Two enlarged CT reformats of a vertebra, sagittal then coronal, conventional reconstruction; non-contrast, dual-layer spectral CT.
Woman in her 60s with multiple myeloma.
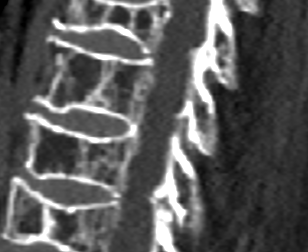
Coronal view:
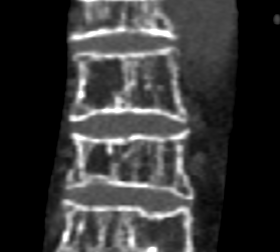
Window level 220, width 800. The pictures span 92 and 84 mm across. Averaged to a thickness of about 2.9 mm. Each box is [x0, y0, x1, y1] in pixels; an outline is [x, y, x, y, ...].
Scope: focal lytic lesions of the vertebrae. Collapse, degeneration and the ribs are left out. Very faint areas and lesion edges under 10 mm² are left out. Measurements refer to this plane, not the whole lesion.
Region: thoracic spine.
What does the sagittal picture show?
| Label | Size on this cut | Position |
|---|---|---|
| osteolytic lesion | 9 by 4 mm | seen as 3 separate areas, of which the first was measured, outline [143, 9, 149, 13, 148, 34, 145, 38, 137, 35, 137, 13], [108, 6, 130, 24] and [85, 0, 103, 22] |
| osteolytic lesion | 18 by 12 mm, about -10 HU inside | seen as 2 separate areas, of which the first was measured, outline [65, 49, 72, 55, 81, 54, 99, 61, 100, 71, 97, 81, 82, 99, 68, 100, 60, 106, 56, 103, 59, 83, 62, 81, 70, 85, 75, 81, 69, 73, 69, 62, 62, 52] and outline [123, 65, 139, 66, 125, 112, 118, 110, 114, 104, 114, 96, 118, 89, 114, 76] |
| osteolytic lesion | 16 by 13 mm, about -40 HU inside | seen as 3 separate areas, of which the first was measured, outline [42, 129, 77, 140, 77, 160, 73, 172, 64, 171, 60, 165, 41, 172, 37, 172, 33, 167, 36, 149, 42, 140], [88, 145, 103, 159] and [100, 172, 113, 182] |
| osteolytic lesion | 9 by 7 mm, about -30 HU inside | seen as 2 separate areas, of which the first was measured, outline [56, 210, 76, 218, 77, 226, 64, 240, 56, 237, 59, 229, 59, 223, 53, 214] and outline [36, 206, 38, 231, 28, 234, 20, 232, 17, 229, 20, 219, 30, 208] |
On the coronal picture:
| Label | Size on this cut | Position |
|---|---|---|
| osteolytic lesion | 19 by 7 mm, about 40 HU inside | outline [119, 1, 138, 7, 142, 14, 135, 15, 129, 21, 127, 13, 123, 11, 113, 26, 100, 26, 90, 30, 83, 27, 83, 22, 105, 20, 108, 17, 109, 4] |
| osteolytic lesion | 16 by 11 mm, about -30 HU inside | seen as 3 separate areas, of which the first was measured, outline [107, 59, 116, 59, 120, 62, 124, 82, 115, 91, 110, 102, 104, 106, 86, 104, 83, 100, 89, 81, 89, 65, 94, 61], outline [156, 55, 166, 59, 169, 88, 175, 108, 173, 111, 164, 108, 157, 100, 157, 93, 162, 87, 155, 84, 151, 73, 154, 65, 152, 57] and outline [138, 75, 145, 82, 143, 88, 153, 94, 152, 106, 142, 106, 135, 101] |
| osteolytic lesion | 15 by 10 mm, about -40 HU inside | seen as 3 separate areas, of which the first was measured, outline [97, 145, 102, 145, 109, 155, 127, 147, 119, 155, 123, 161, 130, 164, 129, 180, 123, 180, 119, 176, 116, 161, 111, 164, 106, 174, 86, 169, 86, 158], outline [167, 142, 172, 144, 175, 154, 173, 179, 169, 184, 165, 184, 164, 177, 164, 144] and outline [144, 148, 153, 153, 153, 161, 150, 164, 149, 178, 139, 180, 138, 170, 141, 167, 141, 151] |
| osteolytic lesion | partly visible, about 0 HU inside | seen as 2 separate areas, outline [179, 215, 182, 216, 184, 233, 182, 251, 157, 251, 157, 244, 154, 242, 144, 245, 138, 243, 135, 220, 162, 221, 166, 217] and outline [89, 214, 94, 216, 98, 226, 95, 236, 97, 242, 87, 241, 85, 251, 79, 251, 79, 237, 86, 228, 86, 216] |